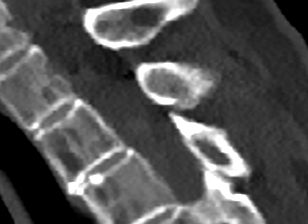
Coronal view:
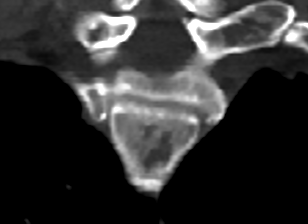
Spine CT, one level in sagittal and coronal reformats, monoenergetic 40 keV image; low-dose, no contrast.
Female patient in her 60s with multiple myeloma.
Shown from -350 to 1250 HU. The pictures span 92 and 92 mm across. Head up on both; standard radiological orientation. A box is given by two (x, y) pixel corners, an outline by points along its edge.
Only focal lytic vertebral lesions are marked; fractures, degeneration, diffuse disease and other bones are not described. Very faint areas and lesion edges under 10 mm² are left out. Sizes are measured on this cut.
Cervical and thoracic spine.
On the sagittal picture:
Focal lytic lesion, 12 mm, outline (56, 137) (65, 139) (66, 147) (79, 161) (79, 169) (74, 173) (67, 169) (56, 153) (53, 145). 10 mm focal lytic lesion, outline (200, 143) (208, 143) (216, 148) (228, 161) (223, 164) (213, 161) (202, 151).
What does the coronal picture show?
Focal lytic lesion, 13 mm, seen as 2 separate areas, of which the first was measured, outline (164, 132) (170, 134) (168, 142) (171, 152) (168, 160) (165, 163) (159, 161) (149, 170) (145, 170) (142, 162) and (142, 125)-(156, 138).